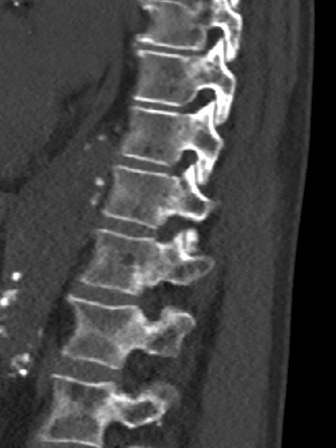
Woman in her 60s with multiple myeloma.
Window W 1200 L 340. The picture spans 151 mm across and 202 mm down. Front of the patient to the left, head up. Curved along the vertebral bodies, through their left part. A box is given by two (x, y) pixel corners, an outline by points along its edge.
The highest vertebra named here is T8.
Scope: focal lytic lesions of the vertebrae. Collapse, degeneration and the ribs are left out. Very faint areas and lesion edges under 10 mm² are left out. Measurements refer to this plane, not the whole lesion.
Sagittal reconstruction of a spine CT, conventional image; non-contrast, dual-layer spectral CT.
Vertebrae in view: T8 to L2.
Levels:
T8: (136, 0)-(241, 59)
T9: (134, 40)-(235, 123)
T10: (120, 102)-(223, 182)
T11: (103, 164)-(214, 250)
T12: (80, 229)-(212, 295)
L1: (61, 296)-(194, 367)
L2: (39, 374)-(173, 447)
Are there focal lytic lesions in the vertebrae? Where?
[{"label": "focal osteolytic lesion", "size": "5 x 4 mm", "location": "(190, 29)-(198, 38)"},
{"label": "focal osteolytic lesion", "size": "5 x 3 mm", "location": "(192, 201)-(202, 208)"},
{"label": "focal osteolytic lesion", "size": "6 x 5 mm", "location": "(122, 253)-(133, 264)"},
{"label": "focal osteolytic lesion", "size": "6 x 5 mm", "location": "(71, 384)-(82, 396)"}]